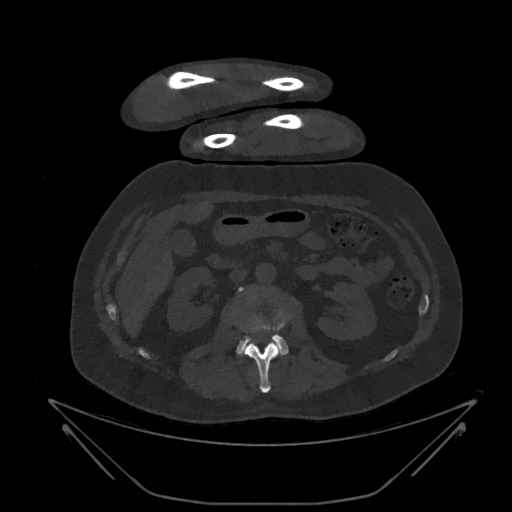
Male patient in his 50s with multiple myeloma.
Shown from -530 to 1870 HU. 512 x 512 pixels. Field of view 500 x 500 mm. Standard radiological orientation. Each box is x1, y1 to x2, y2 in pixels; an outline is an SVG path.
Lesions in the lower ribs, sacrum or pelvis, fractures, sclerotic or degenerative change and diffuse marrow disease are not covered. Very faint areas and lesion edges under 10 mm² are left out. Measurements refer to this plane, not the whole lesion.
Axial CT slice of the trunk, virtual monoenergetic reconstruction at 40 keV; unenhanced low-dose dual-energy scan.
Lumbar spine.
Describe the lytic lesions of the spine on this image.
No focal lytic lesion is marked on this image.